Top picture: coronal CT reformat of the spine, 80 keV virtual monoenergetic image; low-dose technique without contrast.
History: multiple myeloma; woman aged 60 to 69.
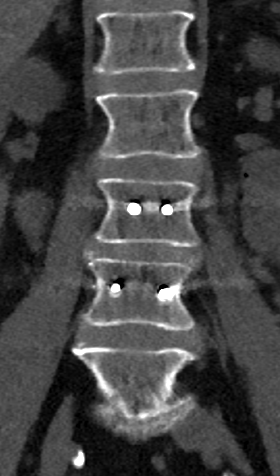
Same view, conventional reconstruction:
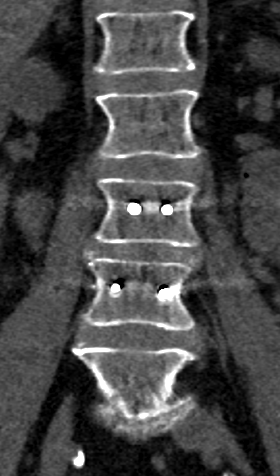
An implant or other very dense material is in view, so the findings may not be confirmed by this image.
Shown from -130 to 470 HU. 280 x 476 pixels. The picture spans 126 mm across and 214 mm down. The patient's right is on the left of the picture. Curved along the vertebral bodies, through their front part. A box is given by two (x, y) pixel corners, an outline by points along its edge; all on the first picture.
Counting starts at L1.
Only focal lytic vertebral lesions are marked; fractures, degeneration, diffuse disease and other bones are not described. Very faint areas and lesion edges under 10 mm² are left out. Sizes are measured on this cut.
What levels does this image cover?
The image shows L1 to L5.
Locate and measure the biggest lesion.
- 7 by 4 mm osteolytic lesion, in 2 parts (size of the first), (162, 109)-(176, 120) and (166, 101)-(179, 108).